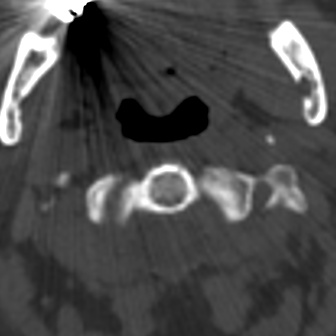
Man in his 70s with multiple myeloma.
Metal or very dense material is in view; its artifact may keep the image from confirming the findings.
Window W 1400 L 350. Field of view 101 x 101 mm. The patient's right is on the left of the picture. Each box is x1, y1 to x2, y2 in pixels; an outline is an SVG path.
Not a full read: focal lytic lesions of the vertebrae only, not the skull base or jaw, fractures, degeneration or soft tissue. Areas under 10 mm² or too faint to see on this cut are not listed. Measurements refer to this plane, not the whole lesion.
Transverse CT image centered on the spine, standard (polyenergetic) image; non-contrast, dual-layer spectral CT.
Levels in the slice: C1 and C2.
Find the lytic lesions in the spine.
No lytic lesion was outlined on this cut.